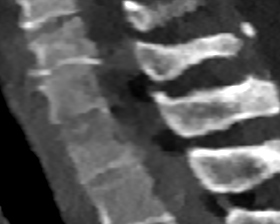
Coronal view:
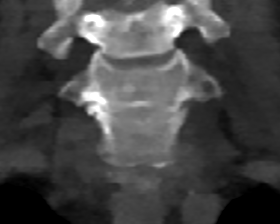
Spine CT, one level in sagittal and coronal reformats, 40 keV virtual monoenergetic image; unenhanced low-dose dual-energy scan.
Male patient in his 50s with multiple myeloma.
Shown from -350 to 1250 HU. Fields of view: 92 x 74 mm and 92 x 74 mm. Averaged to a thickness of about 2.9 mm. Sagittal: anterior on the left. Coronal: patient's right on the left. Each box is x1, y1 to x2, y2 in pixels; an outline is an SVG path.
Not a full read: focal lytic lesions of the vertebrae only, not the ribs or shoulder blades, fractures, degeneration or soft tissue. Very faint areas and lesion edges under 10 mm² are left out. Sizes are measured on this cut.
Region: cervical and thoracic spine.
The pictures are centered on C7. Neighbors in view: C5, C6, T1, T2 and T3.
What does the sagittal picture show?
No lytic lesion was outlined on this cut.
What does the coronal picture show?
No lytic lesion is recorded on this cut.